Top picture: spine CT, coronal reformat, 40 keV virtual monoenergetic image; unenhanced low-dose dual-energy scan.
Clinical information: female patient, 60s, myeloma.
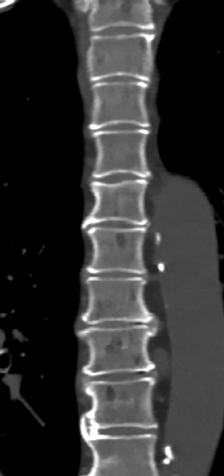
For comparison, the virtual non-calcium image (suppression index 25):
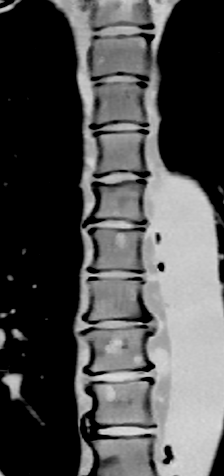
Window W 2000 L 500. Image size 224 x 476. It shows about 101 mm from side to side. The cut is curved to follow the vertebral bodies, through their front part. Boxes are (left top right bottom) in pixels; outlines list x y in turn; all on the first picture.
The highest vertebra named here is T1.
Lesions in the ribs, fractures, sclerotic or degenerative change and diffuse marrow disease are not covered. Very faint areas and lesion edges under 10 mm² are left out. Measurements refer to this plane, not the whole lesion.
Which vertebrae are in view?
The image shows T1 to T10.
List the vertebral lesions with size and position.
Partly shown focal osteolytic lesion, at (121 0 134 13).
6 mm focal osteolytic lesion, at (116 234 126 246).
8 mm focal osteolytic lesion, at (128 289 135 305).
9 mm focal osteolytic lesion, at (106 337 121 353).
7 mm focal osteolytic lesion, at (105 386 115 400).